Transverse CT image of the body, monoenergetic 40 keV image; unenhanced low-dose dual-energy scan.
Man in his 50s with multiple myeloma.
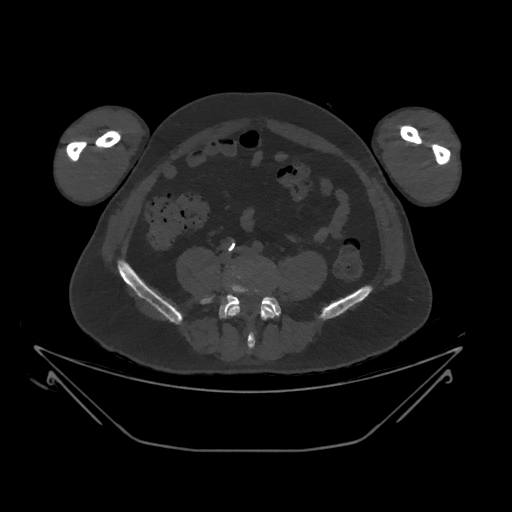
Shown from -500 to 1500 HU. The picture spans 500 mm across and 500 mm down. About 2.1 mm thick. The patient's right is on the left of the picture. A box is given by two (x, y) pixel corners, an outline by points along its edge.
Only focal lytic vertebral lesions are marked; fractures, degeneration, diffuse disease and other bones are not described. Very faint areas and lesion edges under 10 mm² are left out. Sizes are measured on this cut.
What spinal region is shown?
Lumbar spine.
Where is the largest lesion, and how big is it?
No focal lytic lesion is marked on this image.